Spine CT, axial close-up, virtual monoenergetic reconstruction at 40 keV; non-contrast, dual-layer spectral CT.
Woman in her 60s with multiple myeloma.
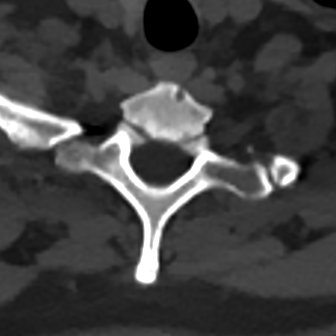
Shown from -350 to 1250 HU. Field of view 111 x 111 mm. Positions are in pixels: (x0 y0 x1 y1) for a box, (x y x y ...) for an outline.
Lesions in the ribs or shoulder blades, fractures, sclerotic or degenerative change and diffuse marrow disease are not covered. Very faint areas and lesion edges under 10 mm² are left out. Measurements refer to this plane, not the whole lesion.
Cervical and thoracic spine.
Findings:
No lytic lesion was outlined on this cut.